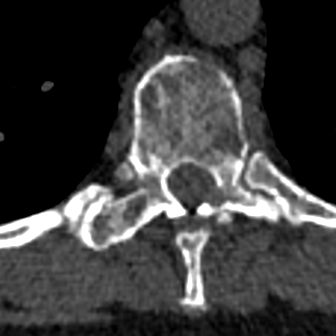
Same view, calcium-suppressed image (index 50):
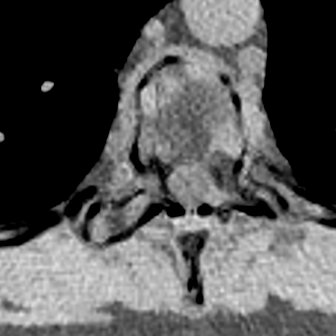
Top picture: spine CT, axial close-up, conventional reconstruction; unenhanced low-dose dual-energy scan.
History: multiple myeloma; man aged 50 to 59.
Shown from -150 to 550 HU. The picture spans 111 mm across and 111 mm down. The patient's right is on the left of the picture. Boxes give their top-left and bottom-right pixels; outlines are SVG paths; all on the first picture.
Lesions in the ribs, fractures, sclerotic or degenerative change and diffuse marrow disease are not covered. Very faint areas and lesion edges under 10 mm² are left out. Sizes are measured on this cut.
The slice lies in the thoracic spine.
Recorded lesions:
| Label | Size on this cut | Position |
|---|---|---|
| focal osteolytic lesion | 10 x 5 mm, about 30 HU inside | in 2 parts (size of the first), x1=141 y1=85 x2=157 y2=116 and x1=168 y1=127 x2=181 y2=146 |
| focal osteolytic lesion | 10 x 6 mm, about 60 HU inside | in 2 parts (size of the first), x1=185 y1=62 x2=216 y2=81 and x1=162 y1=76 x2=178 y2=96 |
| focal osteolytic lesion | 11 x 10 mm, about 30 HU inside | x1=212 y1=124 x2=243 y2=155 |